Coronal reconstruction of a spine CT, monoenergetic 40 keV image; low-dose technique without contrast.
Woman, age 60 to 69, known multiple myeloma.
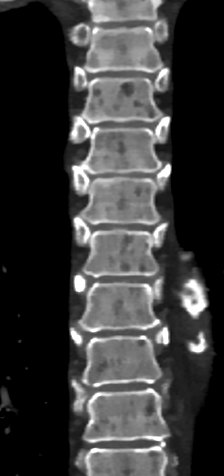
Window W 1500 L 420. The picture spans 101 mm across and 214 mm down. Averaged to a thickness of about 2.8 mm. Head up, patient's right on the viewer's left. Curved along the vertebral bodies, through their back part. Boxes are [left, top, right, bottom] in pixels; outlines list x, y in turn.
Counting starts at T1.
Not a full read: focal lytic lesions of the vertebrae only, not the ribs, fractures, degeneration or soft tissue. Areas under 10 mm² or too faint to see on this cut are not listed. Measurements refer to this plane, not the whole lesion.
The image shows T1 to T10.
Findings:
Focal osteolytic lesion, 6 x 6 mm, at [120, 82, 133, 95]. Focal osteolytic lesion, 8 x 3 mm, at [96, 358, 106, 373]. 7 x 3 mm focal osteolytic lesion, at [147, 400, 154, 414].
Total: three focal osteolytic lesions.